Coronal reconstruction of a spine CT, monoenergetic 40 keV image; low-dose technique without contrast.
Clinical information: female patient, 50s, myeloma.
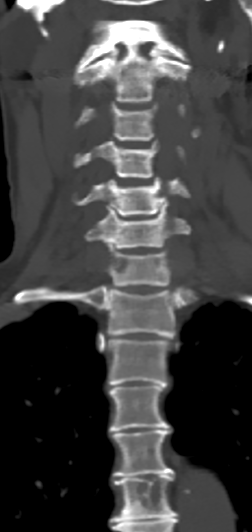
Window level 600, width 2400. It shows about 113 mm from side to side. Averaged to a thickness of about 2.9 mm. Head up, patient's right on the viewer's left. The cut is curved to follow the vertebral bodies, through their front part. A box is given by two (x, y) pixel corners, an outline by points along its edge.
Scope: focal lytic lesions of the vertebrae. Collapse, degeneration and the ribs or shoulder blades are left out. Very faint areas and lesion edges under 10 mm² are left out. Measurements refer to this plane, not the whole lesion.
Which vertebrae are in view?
Vertebrae in view: C1 to T6.
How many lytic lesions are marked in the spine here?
Two lytic lesions.
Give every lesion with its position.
- Lytic lesion, 7 by 5 mm, at (116, 259)-(127, 271).
- Lytic lesion, 12 by 5 mm, seen as 2 separate areas, of which the first was measured, (150, 480)-(160, 506) and (137, 483)-(146, 506).